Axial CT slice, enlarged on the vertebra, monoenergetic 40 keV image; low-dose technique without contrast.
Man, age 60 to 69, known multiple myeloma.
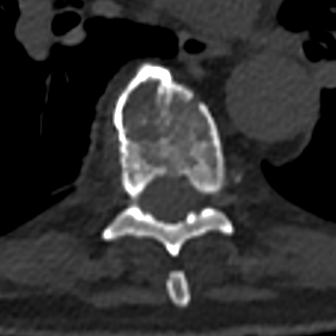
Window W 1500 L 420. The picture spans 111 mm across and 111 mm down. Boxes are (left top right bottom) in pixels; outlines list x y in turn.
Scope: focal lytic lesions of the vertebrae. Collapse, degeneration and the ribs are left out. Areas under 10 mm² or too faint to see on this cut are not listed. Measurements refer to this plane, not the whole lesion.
The slice lies in the thoracic spine.
The slice cuts parts of T7 and T8.
T8 lies at (103 67 233 254).
Findings:
22 x 12 mm osteolytic lesion, seen as 4 separate areas, of which the first was measured, (122 79 159 142), outline (173 94 177 94 178 98 184 101 190 99 198 101 198 108 207 121 207 132 210 136 208 140 196 138 193 132 196 121 186 111 177 115 170 112), (143 148 168 163) and (208 148 216 168).
Summary: one osteolytic lesion.